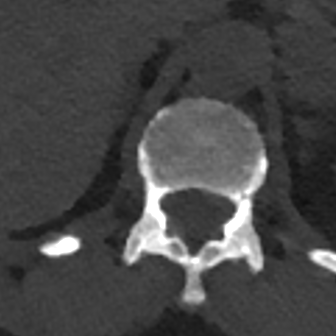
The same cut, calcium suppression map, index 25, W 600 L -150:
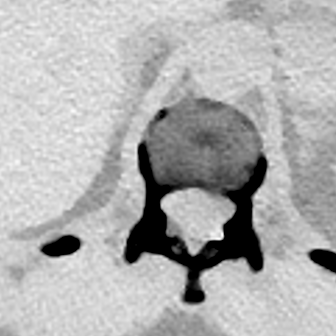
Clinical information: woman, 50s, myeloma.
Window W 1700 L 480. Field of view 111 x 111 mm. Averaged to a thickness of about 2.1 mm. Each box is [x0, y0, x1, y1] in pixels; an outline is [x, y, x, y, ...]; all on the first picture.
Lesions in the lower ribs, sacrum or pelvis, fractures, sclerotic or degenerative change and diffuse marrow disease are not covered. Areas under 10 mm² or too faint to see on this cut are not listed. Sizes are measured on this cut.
First image: axial CT of the spine, zoomed in, virtual monoenergetic reconstruction at 40 keV; low-dose, no contrast.
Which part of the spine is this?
Region: thoracic and lumbar spine.
Vertebra: [124, 99, 268, 269].
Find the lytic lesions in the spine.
No lytic lesion was outlined on this cut.